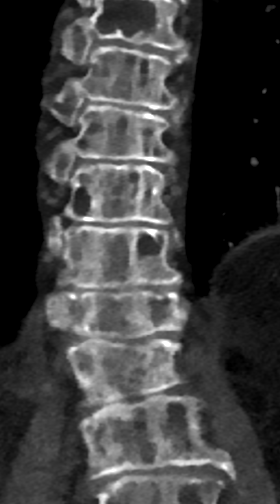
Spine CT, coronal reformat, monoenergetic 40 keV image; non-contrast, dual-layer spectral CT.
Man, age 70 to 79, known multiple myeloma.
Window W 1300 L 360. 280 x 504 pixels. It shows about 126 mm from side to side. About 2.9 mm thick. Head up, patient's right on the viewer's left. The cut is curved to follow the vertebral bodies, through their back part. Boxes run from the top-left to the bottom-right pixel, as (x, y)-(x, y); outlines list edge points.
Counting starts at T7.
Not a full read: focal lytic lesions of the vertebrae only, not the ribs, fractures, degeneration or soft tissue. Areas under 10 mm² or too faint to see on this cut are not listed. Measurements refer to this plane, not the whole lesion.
The image shows T7 to L3.
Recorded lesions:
- Partly shown osteolytic lesion, outline (105, 0) (148, 0) (157, 11) (157, 22) (150, 30) (138, 30) (130, 36) (126, 36) (119, 28) (110, 32) (100, 32) (97, 28) (97, 19) (103, 12).
- 8 x 5 mm osteolytic lesion, at (93, 66)-(109, 76).
- 11 x 4 mm osteolytic lesion, at (140, 60)-(148, 84).
- 7 x 4 mm osteolytic lesion, in 2 parts (size of the first), (86, 123)-(100, 134) and (78, 138)-(87, 148).
- 5 x 3 mm osteolytic lesion, at (119, 118)-(126, 128).
- 5 x 3 mm osteolytic lesion, at (142, 129)-(152, 135).
- 13 x 8 mm osteolytic lesion, at (73, 188)-(90, 216).
- 8 x 4 mm osteolytic lesion, at (121, 173)-(138, 183).
- 13 x 11 mm osteolytic lesion, at (136, 233)-(163, 256).
- 12 x 9 mm osteolytic lesion, at (148, 299)-(168, 321).
- 6 x 3 mm osteolytic lesion, at (97, 444)-(105, 454).
- 23 x 12 mm osteolytic lesion, outline (171, 402) (181, 404) (185, 409) (185, 419) (187, 421) (185, 432) (189, 440) (189, 449) (187, 450) (180, 437) (174, 434) (167, 435) (162, 430) (162, 426) (166, 424) (168, 419) (166, 410).
- Partly shown osteolytic lesion, at (177, 486)-(202, 503).